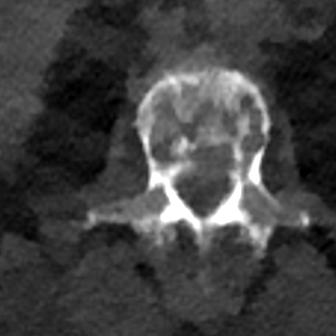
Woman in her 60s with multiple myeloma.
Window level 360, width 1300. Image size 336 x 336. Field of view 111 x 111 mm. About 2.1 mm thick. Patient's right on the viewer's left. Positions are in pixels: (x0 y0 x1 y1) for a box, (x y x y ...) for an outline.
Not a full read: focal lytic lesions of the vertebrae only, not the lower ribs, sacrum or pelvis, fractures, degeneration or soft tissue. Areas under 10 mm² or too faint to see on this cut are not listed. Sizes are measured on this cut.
Axial CT slice, enlarged on the vertebra, virtual monoenergetic reconstruction at 40 keV; low-dose technique without contrast.
Lumbar spine.
Level: L1.
Findings:
Focal osteolytic lesion, 1.5 x 1.1 cm, seen as 6 separate areas, of which the first was measured, (190 143 233 175), outline (245 96 251 97 252 106 260 112 260 131 263 135 263 144 252 153 251 159 245 165 246 153 241 148 241 144 249 133 251 122 249 111 241 106 241 99), (152 136 174 162), outline (197 114 201 115 201 120 195 130 195 138 190 141 179 130 178 125 191 122), (155 100 174 118) and (223 114 236 135).
In all, one focal osteolytic lesion on this image.